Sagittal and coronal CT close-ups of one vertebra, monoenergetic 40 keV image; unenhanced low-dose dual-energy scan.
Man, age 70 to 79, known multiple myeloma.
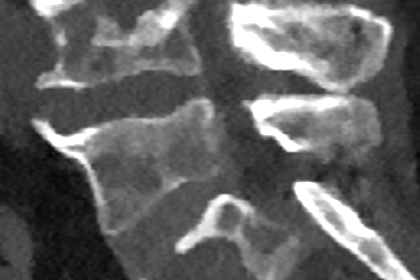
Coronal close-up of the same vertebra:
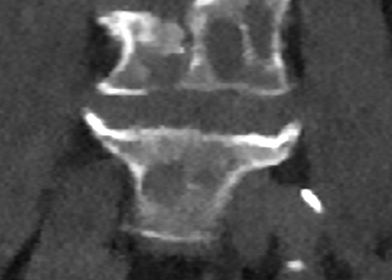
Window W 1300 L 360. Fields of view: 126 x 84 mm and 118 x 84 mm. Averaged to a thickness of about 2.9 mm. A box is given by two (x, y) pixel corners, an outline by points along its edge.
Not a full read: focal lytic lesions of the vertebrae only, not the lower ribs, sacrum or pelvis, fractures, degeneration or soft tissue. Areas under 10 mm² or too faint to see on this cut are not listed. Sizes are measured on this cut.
Region: lumbar spine.
Centered on L5. Also in view: L4.
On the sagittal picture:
20 mm focal lytic lesion, at (56, 2)-(99, 65).
8 mm focal lytic lesion, in 2 parts (size of the first), (91, 48)-(113, 71) and (117, 16)-(135, 29).
9 mm focal lytic lesion, at (166, 30)-(184, 59).
5 mm focal lytic lesion, at (354, 30)-(363, 46).
22 mm focal lytic lesion, at (91, 154)-(161, 191).
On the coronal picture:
15 mm focal lytic lesion, at (138, 49)-(182, 86).
19 mm focal lytic lesion, in 2 parts (size of the first), (207, 19)-(241, 80) and (242, 0)-(272, 58).
13 mm focal lytic lesion, at (145, 161)-(183, 197).
6 mm focal lytic lesion, at (194, 169)-(212, 181).
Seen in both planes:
The lesion at (91, 154)-(161, 191) (sagittal) is the one at (145, 161)-(183, 197) (coronal): 21 mm front to back, 12 mm side to side, 11 mm tall.